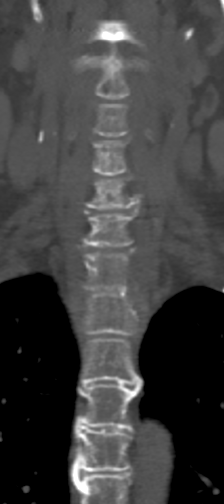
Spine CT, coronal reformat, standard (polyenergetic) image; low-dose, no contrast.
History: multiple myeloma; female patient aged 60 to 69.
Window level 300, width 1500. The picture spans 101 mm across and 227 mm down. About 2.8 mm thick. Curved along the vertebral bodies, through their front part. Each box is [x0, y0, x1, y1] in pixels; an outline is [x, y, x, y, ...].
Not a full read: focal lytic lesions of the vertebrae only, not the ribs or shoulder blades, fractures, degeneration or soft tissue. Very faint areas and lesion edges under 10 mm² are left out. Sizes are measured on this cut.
The image shows C1 to T5.
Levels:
C1: [95, 21, 131, 41]; C2: [76, 56, 129, 99]; C3: [93, 104, 127, 136]; C4: [92, 140, 125, 175]; C5: [86, 179, 138, 209]; C6: [83, 207, 138, 246]; C7: [84, 253, 128, 289]; T1: [79, 291, 136, 334]; T2: [82, 339, 140, 387]; T3: [76, 385, 138, 429]; T4: [71, 430, 131, 474]; T5: [71, 474, 131, 503]
Recorded lesions:
| Label | Size on this cut | Position |
|---|---|---|
| osteolytic lesion | 7 by 4 mm | in 2 parts (size of the first), [105, 349, 115, 362] and [105, 364, 116, 372] |
| osteolytic lesion | 13 by 10 mm | [96, 440, 118, 463] |